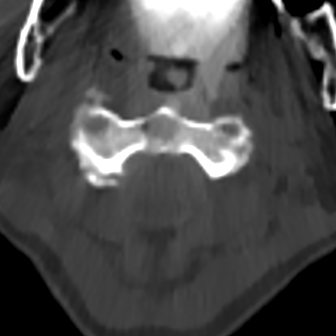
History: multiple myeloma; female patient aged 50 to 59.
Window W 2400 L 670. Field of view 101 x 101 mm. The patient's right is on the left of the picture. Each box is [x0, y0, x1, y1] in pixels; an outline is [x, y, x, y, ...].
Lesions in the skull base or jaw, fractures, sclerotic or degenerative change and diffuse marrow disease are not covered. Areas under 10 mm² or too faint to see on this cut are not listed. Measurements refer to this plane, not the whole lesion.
Spine CT, axial close-up, 40 keV virtual monoenergetic image; non-contrast, dual-layer spectral CT.
The slice cuts parts of C1 and C2.
C2 lies at [70, 91, 251, 178].
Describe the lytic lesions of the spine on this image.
No lytic lesion was outlined on this cut.